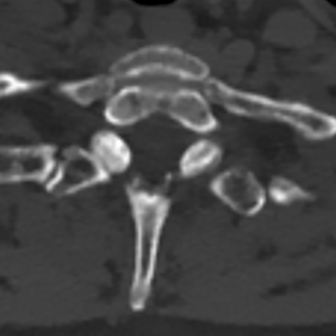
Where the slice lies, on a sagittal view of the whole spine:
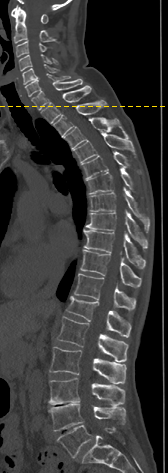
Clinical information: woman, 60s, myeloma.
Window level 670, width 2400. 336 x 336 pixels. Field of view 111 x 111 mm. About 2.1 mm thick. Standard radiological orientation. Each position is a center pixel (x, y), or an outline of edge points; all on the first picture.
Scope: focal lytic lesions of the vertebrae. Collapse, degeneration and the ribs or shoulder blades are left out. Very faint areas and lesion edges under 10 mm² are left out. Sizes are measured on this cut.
Top picture: axial CT of the spine, zoomed in, monoenergetic 40 keV image; low-dose, no contrast.
Levels in the slice: C7, T1 and T2.
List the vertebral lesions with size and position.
- 0.5 x 0.3 cm focal lytic lesion, at center (132, 99).